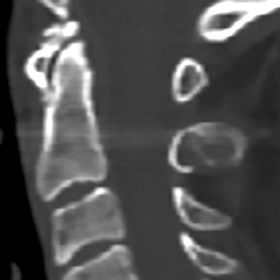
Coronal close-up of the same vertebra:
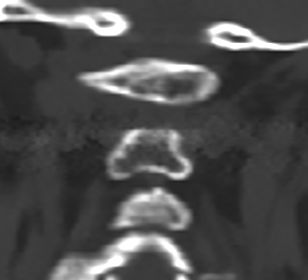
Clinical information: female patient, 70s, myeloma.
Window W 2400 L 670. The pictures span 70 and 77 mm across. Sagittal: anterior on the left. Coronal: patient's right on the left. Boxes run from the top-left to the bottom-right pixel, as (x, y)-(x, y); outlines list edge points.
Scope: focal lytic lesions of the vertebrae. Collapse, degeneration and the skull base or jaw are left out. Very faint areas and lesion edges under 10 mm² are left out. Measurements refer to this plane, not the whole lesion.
Spine CT, one level in sagittal and coronal reformats, monoenergetic 40 keV image; unenhanced low-dose dual-energy scan.
The pictures show the cervical spine.
Centered on C2. Neighbors in view: C1, C3 and C4.
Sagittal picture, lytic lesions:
Lytic lesion, 6 mm, outline (181, 146) (194, 151) (193, 163) (184, 165) (178, 160) (177, 148).
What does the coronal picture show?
- Lytic lesion, 15 mm, outline (137, 145) (155, 145) (167, 152) (177, 165) (170, 167) (140, 162) (131, 165) (126, 172) (120, 170) (119, 159) (127, 158).
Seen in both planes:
The lesion at (177, 146)-(195, 165) (sagittal) is the one at (118, 145)-(177, 172) (coronal): 5 mm front to back, 15 mm side to side, 7 mm tall.